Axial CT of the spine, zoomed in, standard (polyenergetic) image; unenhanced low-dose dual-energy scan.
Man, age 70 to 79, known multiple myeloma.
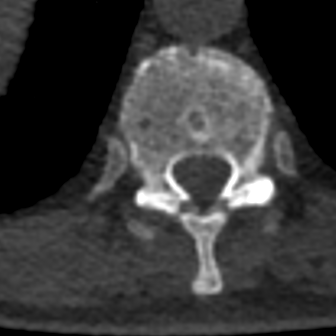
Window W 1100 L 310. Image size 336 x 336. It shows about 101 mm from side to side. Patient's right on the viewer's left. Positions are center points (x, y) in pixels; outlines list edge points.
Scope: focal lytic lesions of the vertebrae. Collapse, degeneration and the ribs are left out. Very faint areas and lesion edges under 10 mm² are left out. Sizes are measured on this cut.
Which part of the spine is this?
Thoracic spine.
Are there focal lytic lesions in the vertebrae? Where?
No focal lytic lesion is marked on this image.